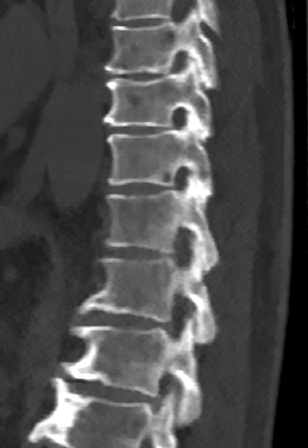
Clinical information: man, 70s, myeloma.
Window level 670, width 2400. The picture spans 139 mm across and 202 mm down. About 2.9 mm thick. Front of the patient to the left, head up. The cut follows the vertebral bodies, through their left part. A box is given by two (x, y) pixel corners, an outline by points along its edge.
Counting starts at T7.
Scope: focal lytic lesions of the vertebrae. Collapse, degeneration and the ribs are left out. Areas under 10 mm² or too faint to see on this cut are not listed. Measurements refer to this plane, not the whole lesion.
Sagittal reconstruction of a spine CT, 40 keV virtual monoenergetic image; non-contrast, dual-layer spectral CT.
Vertebrae in view: T7 to L2.
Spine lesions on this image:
| Finding | Size | Location |
|---|---|---|
| focal lytic lesion | 0.7 x 0.4 cm | (165, 30)-(175, 44) |
| focal lytic lesion | 0.7 x 0.4 cm | (126, 93)-(138, 105) |